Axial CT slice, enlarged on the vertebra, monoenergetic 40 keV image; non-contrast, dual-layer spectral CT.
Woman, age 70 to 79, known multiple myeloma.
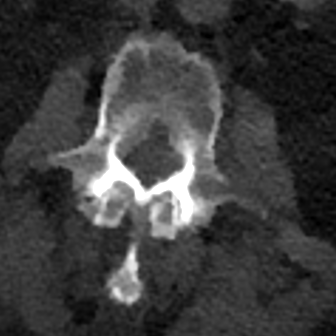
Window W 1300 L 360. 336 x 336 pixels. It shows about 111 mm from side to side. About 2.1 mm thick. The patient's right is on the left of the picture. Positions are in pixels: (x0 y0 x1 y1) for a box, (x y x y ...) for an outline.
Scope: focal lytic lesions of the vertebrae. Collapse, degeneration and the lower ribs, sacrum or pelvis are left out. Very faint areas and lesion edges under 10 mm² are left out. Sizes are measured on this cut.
Region: lumbar spine.
Findings:
8 by 6 mm lytic lesion, at (124 58 143 79).
Total: one lytic lesion.